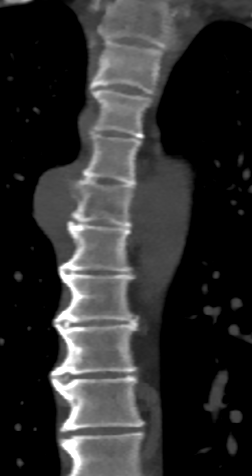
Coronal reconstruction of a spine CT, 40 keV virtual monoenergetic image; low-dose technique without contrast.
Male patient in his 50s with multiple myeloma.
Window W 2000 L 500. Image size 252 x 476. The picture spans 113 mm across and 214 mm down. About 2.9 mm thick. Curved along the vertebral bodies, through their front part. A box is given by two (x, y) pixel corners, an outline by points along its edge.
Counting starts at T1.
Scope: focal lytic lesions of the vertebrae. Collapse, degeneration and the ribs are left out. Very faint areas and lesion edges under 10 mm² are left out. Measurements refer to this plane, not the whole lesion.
Vertebrae in view: T1 to T10.
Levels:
T1: (99, 0)-(174, 47); T2: (91, 42)-(161, 93); T3: (93, 90)-(150, 136); T4: (84, 135)-(140, 183); T5: (72, 180)-(132, 225); T6: (60, 223)-(129, 270); T7: (56, 274)-(132, 320); T8: (52, 325)-(135, 374); T9: (52, 377)-(143, 430); T10: (60, 433)-(142, 475)
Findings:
- 17 mm focal lytic lesion, at (135, 4)-(161, 37).
- 9 mm focal lytic lesion, at (103, 203)-(121, 213).